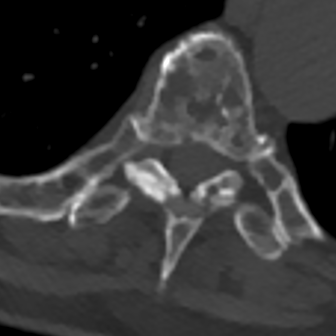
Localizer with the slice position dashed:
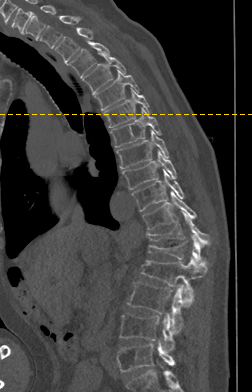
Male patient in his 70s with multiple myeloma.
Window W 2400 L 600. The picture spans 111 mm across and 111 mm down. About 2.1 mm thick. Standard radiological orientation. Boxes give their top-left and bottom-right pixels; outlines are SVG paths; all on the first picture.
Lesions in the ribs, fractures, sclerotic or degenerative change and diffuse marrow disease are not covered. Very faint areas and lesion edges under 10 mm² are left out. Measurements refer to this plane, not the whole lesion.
First image: transverse CT image centered on the spine, 40 keV virtual monoenergetic image; unenhanced low-dose dual-energy scan.
Levels in the slice: T6 and T7.
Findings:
26 by 14 mm focal lytic lesion, in 5 parts (size of the first), outline M179 67L191 76L195 87L192 95L199 102H206L211 97L215 98L219 113L227 121L226 125L219 124L213 116L197 122L187 112L189 100L185 96H176L171 109L163 106L160 93L166 85V77Z, x1=222 y1=85 x2=242 y2=107, x1=196 y1=49 x2=215 y2=60, x1=237 y1=112 x2=248 y2=131 and x1=231 y1=133 x2=242 y2=146.
In all, one focal lytic lesion on this image.